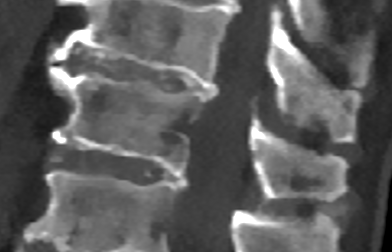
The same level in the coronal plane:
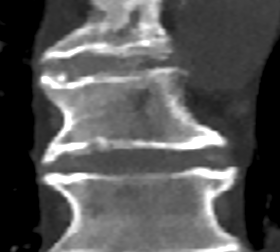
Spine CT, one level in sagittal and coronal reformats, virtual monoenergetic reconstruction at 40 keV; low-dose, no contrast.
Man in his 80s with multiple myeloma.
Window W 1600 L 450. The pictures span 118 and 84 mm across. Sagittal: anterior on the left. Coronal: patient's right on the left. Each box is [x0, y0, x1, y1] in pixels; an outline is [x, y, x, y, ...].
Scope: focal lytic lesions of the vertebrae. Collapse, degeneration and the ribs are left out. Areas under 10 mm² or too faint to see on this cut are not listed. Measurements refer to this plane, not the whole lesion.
Thoracic spine.
The pictures are centered on T11. Also in view: T9, T10 and T12.
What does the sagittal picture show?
Lytic lesion, 8 x 6 mm, at [112, 14, 136, 35].
Lytic lesion, 9 x 5 mm, at [164, 16, 181, 46].
Lytic lesion, 10 x 7 mm, at [83, 86, 109, 111].
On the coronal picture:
Lytic lesion, 7 x 4 mm, at [133, 89, 149, 110].
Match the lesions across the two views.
Sagittal [83, 86, 109, 111] matches coronal [133, 89, 149, 110]; AP 8 mm, transverse 5 mm, craniocaudal 8 mm.